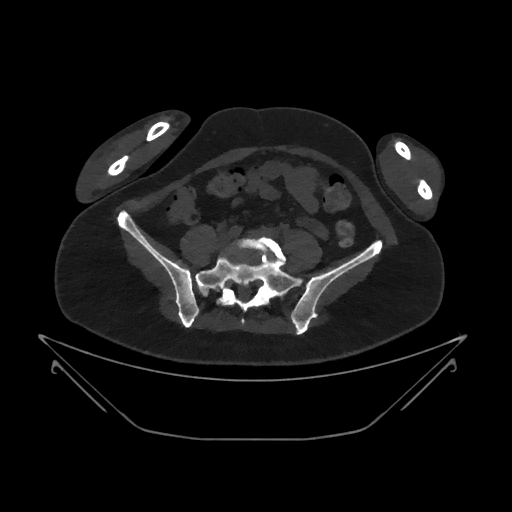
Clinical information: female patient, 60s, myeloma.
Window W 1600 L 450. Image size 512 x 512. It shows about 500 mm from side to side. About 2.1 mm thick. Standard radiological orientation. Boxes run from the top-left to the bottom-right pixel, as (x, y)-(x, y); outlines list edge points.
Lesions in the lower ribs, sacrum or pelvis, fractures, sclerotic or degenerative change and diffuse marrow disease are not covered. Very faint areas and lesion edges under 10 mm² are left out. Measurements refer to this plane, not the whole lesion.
Axial CT slice of the trunk, virtual monoenergetic reconstruction at 40 keV; non-contrast, dual-layer spectral CT.
Lumbar spine.
The vertebra's cross-section is at (242, 238)-(284, 259).
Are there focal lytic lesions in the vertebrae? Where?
No focal lytic lesion is marked on this image.